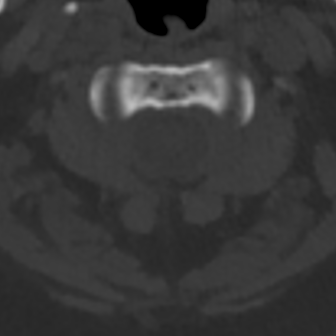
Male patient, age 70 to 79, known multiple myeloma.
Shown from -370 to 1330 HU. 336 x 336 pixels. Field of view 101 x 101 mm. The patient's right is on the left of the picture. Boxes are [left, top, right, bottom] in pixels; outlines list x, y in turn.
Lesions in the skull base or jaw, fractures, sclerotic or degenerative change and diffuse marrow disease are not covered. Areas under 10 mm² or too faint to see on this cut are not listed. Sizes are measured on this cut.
Spine CT, axial close-up, virtual monoenergetic reconstruction at 120 keV; low-dose technique without contrast.
Levels in the slice: C1 and C2.
Vertebra: [117, 61, 227, 115].
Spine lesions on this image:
No lytic lesion is recorded on this cut.